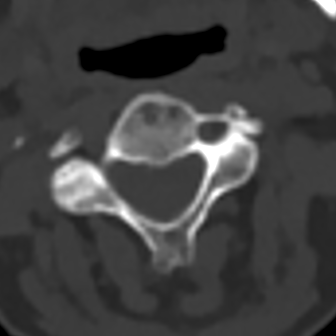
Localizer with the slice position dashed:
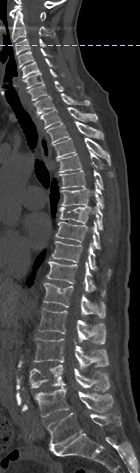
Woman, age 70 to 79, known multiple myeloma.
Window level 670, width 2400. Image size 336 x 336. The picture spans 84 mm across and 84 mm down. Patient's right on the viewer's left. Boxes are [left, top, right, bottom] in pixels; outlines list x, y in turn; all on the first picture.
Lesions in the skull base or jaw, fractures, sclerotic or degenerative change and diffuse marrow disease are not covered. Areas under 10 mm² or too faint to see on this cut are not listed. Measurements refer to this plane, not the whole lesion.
First image: axial CT slice, enlarged on the vertebra, 40 keV virtual monoenergetic image; low-dose technique without contrast.
The slice cuts parts of C3 and C4.
The vertebra's cross-section is at [49, 91, 261, 269].
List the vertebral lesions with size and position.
Osteolytic lesion, 7 mm, at [135, 102, 163, 125].